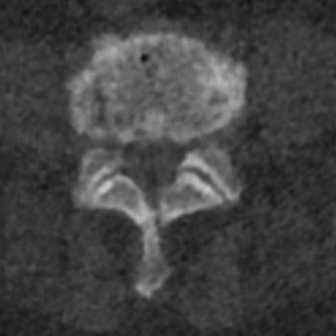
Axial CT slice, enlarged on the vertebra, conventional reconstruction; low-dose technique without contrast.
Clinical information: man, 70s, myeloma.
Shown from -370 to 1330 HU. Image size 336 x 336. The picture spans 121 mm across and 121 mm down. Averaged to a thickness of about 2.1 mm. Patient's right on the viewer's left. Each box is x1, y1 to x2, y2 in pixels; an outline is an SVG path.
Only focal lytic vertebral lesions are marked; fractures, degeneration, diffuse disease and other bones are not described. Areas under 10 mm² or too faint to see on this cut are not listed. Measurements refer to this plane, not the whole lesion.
Lumbar spine.
The vertebra's cross-section is at x1=69 y1=32 x2=245 y2=297.
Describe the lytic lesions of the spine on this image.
No lytic lesion is recorded on this cut.